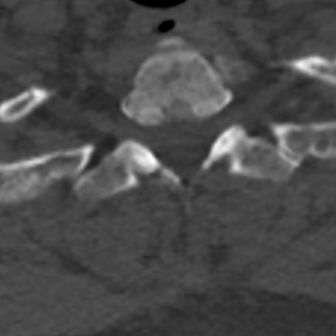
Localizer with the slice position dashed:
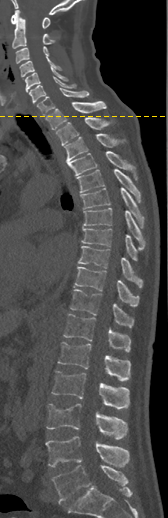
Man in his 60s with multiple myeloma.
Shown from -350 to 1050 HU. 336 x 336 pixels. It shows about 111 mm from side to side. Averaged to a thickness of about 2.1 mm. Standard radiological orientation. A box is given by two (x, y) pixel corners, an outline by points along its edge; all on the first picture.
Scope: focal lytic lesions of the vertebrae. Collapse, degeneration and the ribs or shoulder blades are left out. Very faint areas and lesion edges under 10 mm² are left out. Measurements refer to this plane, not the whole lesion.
First image: spine CT, axial close-up, standard (polyenergetic) image; non-contrast, dual-layer spectral CT.
Levels in the slice: T1 and T2.
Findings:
- Focal lytic lesion, 8 by 5 mm, at (161, 63)-(181, 83).